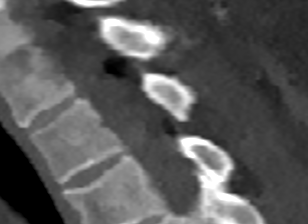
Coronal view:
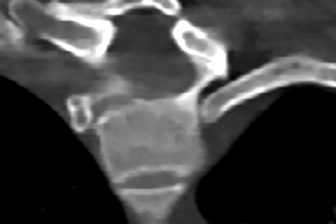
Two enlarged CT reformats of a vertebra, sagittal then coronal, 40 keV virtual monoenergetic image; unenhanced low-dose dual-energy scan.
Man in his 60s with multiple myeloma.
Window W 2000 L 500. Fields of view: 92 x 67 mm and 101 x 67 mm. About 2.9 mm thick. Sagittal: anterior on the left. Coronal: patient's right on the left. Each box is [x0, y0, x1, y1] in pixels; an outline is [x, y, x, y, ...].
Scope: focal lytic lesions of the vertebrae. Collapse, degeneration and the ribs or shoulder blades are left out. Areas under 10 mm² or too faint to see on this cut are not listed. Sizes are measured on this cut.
The pictures show the cervical and thoracic spine.
Centered on T2. Neighbors in view: C7, T1, T3 and T4.
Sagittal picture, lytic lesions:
No focal lytic lesion is marked on this image.
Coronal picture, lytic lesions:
No lytic lesion is recorded on this cut.